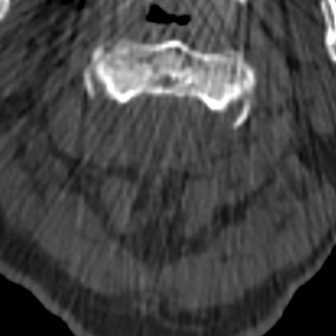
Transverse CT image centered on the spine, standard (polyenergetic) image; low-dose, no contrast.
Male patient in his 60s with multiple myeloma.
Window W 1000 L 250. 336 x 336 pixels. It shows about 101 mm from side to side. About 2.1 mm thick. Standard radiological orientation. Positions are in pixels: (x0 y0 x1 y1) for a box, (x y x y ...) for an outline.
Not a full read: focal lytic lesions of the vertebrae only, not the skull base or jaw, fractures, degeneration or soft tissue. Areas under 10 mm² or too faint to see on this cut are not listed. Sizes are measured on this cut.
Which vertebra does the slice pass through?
The slice passes through C2.
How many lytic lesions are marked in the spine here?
Two lytic lesions.
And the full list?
- Lytic lesion, 5 by 3 mm, at (160 77 176 86).
- Lytic lesion, 6 by 2 mm, at (176 51 191 65).